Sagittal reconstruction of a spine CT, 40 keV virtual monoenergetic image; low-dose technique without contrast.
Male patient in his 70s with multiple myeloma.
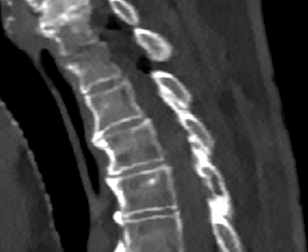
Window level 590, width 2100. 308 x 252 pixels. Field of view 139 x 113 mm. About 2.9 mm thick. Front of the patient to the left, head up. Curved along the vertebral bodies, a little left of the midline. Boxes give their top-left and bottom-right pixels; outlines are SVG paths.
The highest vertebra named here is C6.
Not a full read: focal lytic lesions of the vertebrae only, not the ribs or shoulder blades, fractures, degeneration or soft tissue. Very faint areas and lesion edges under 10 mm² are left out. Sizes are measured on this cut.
Levels shown: C6 to T5.
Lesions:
9 mm focal osteolytic lesion, at x1=121 y1=88 x2=129 y2=107.
Total: one focal osteolytic lesion.